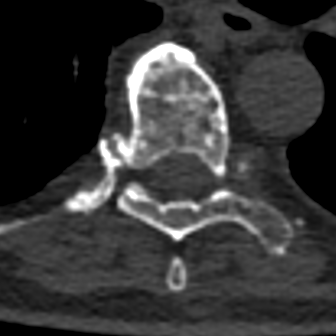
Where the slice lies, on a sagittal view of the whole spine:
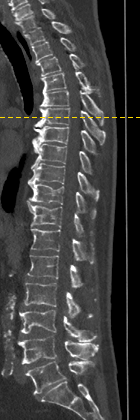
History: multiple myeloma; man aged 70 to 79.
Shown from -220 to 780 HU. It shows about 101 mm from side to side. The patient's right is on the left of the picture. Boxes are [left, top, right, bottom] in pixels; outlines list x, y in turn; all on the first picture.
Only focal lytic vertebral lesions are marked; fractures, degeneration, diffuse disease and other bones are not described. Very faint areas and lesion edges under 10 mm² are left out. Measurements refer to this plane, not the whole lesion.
Top picture: axial CT of the spine, zoomed in, conventional reconstruction; unenhanced low-dose dual-energy scan.
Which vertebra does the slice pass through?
The slice cuts parts of T5 and T6.
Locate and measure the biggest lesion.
Osteolytic lesion, 0.8 x 0.4 cm, at [186, 72, 206, 90].
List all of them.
Osteolytic lesion, 0.8 x 0.4 cm, at [186, 72, 206, 90].
Osteolytic lesion, 0.5 x 0.3 cm, at [199, 117, 210, 131].